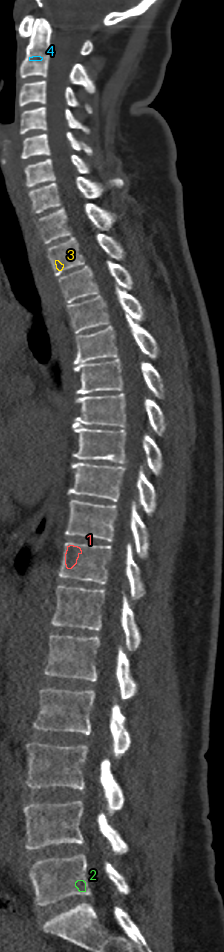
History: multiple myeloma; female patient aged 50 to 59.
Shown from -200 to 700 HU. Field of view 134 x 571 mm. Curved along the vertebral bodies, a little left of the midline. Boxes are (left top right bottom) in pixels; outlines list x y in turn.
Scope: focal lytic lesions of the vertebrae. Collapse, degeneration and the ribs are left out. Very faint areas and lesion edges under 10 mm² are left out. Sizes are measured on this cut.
Sagittal CT reformat of the spine, standard (polyenergetic) image; non-contrast, dual-layer spectral CT.
The image shows C1 to L5.
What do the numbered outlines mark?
1. 13 x 8 mm focal lytic lesion, at (66 546 80 567); attenuation near 60 HU.
2. 7 x 5 mm focal lytic lesion, at (76 881 84 890).
3. 6 x 3 mm focal lytic lesion, at (56 261 62 269).
4. 7 x 2 mm focal lytic lesion, at (30 57 41 59).